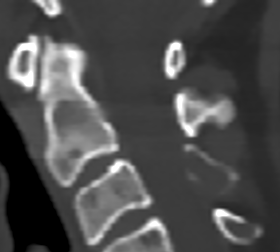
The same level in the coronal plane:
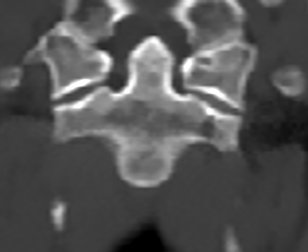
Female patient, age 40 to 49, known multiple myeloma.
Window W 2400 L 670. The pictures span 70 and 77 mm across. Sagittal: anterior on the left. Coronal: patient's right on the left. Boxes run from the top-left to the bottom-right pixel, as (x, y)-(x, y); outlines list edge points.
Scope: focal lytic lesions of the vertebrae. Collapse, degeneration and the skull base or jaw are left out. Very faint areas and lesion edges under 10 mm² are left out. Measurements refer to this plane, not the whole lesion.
Spine CT, one level in sagittal and coronal reformats, 40 keV virtual monoenergetic image; low-dose technique without contrast.
Region: cervical spine.
Centered on C2. Also in view: C1, C3 and C4.
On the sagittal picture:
7 mm focal osteolytic lesion, at (53, 101)-(73, 126).
4 mm focal osteolytic lesion, at (141, 232)-(157, 245).
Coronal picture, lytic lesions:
11 mm focal osteolytic lesion, outline (135, 101) (149, 111) (145, 116) (136, 116) (137, 124) (119, 124) (105, 119) (115, 108) (132, 115).
4 mm focal osteolytic lesion, at (199, 120)-(213, 136).
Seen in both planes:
The lesion at (53, 101)-(73, 126) (sagittal) is the one at (105, 101)-(149, 124) (coronal): 5 mm front to back, 11 mm side to side, 6 mm tall.